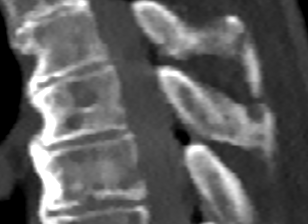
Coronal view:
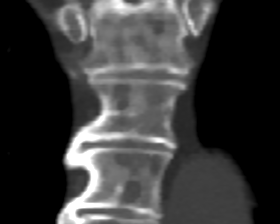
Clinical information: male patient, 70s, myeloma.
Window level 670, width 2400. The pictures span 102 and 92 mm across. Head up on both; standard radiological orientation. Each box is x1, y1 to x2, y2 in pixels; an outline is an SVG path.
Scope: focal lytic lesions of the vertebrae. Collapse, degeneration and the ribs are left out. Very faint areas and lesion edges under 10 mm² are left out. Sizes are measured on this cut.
Two enlarged CT reformats of a vertebra, sagittal then coronal, 40 keV virtual monoenergetic image; low-dose technique without contrast.
Thoracic spine.
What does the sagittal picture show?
Partly shown lytic lesion, at x1=16 y1=0 x2=35 y2=14. Lytic lesion, 0.5 x 0.4 cm, at x1=66 y1=115 x2=80 y2=128. Lytic lesion, 1.0 x 0.8 cm, at x1=70 y1=82 x2=97 y2=106. 0.9 x 0.5 cm lytic lesion, at x1=117 y1=169 x2=142 y2=188. Partly shown lytic lesion, at x1=128 y1=213 x2=139 y2=223.
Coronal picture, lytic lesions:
Lytic lesion, 0.7 x 0.4 cm, at x1=147 y1=16 x2=163 y2=33. 0.8 x 0.5 cm lytic lesion, at x1=114 y1=85 x2=128 y2=109. Lytic lesion, 0.8 x 0.6 cm, in 2 parts (size of the first), x1=123 y1=181 x2=140 y2=202 and x1=150 y1=160 x2=159 y2=174.
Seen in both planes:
The lesion at x1=70 y1=82 x2=97 y2=106 (sagittal) is the one at x1=114 y1=85 x2=128 y2=109 (coronal): 9 mm front to back, 5 mm side to side, 8 mm tall.